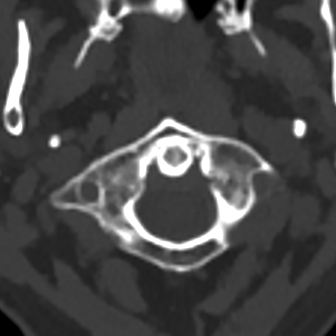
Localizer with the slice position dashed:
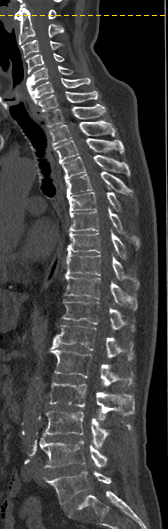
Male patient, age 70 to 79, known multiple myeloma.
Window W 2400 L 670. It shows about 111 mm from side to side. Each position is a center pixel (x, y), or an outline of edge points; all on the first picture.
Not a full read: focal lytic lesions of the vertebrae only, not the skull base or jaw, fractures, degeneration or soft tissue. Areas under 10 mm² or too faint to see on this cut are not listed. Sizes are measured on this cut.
First image: spine CT, axial close-up, 40 keV virtual monoenergetic image; low-dose technique without contrast.
Levels in the slice: C1 and C2.
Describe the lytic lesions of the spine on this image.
No lytic lesion is recorded on this cut.